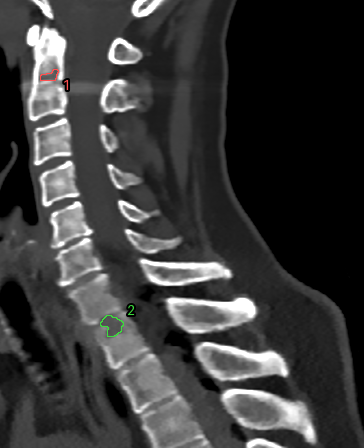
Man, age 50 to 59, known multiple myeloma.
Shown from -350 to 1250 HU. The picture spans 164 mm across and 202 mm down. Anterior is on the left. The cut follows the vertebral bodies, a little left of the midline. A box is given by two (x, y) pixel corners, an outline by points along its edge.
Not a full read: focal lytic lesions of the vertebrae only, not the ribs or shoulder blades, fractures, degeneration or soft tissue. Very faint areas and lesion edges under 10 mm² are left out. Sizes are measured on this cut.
Spine CT, sagittal reformat, virtual monoenergetic reconstruction at 40 keV; low-dose, no contrast.
Levels shown: C1 to T4.
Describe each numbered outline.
1. Focal osteolytic lesion, 8 x 4 mm, at (41, 70)-(57, 79).
2. Focal osteolytic lesion, 10 x 8 mm, at (101, 316)-(122, 335).